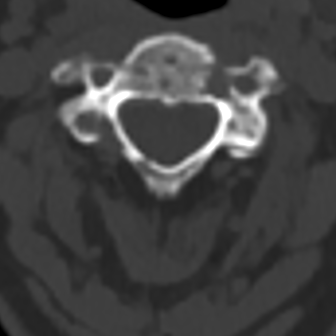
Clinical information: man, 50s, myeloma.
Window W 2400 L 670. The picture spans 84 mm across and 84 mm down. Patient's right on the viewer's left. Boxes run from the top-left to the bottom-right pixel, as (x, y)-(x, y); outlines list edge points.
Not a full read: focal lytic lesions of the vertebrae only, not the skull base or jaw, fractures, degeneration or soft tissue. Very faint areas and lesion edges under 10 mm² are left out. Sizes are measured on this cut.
Spine CT, axial close-up, 40 keV virtual monoenergetic image; non-contrast, dual-layer spectral CT.
Cervical spine.
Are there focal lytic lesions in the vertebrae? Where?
9 mm lytic lesion, at (204, 64)-(229, 98).
In all, one lytic lesion on this image.